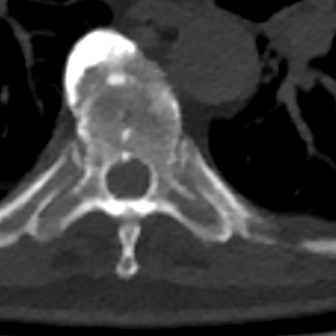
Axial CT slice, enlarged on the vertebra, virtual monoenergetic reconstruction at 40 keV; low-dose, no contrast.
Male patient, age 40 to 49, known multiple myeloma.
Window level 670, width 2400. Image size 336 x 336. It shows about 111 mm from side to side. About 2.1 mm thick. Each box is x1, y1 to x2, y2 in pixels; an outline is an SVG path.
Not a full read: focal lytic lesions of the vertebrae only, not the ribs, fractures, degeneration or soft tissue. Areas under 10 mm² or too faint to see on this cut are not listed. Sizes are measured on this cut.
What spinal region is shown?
The slice lies in the thoracic spine.
The vertebra's cross-section is at x1=31 y1=37 x2=228 y2=240.
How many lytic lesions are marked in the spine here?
No lytic lesion was outlined on this cut.